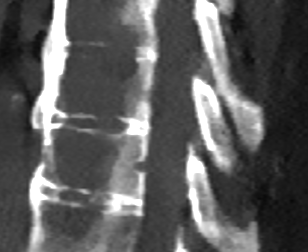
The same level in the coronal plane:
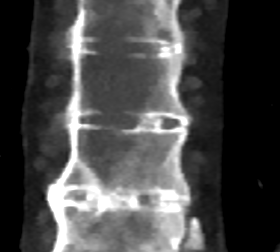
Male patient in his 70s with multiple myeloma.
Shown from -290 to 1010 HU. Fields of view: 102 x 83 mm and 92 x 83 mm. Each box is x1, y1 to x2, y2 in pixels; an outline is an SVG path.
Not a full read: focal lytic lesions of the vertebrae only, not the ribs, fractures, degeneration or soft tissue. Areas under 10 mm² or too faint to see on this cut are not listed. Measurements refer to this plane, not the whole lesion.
Spine CT, one level in sagittal and coronal reformats, 40 keV virtual monoenergetic image; low-dose technique without contrast.
Thoracic spine.
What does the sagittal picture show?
Partly shown lytic lesion, outline M68 0H124L126 3L118 9L117 14L120 22L137 34V44L111 46L100 41L72 46L65 32Z.
30 x 21 mm lytic lesion, outline M72 54L82 58L135 60L138 67L126 82L122 115L103 119L92 113H69L56 106L65 61Z.
24 x 20 mm lytic lesion, outline M60 129L104 134L114 144L117 154L112 158L108 180L102 189L73 188L63 184L54 173L56 150L53 141Z.
20 x 14 mm lytic lesion, outline M49 205L96 207L100 213L83 237L78 240L68 239L70 243L68 247L63 236L51 235L41 216L42 211L46 210Z.
10 x 7 mm lytic lesion, outline M123 216L141 219L136 237L116 234V231L122 229L121 217Z.
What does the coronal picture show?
Partly shown lytic lesion, outline M87 0H127L129 4H143L145 14L139 16L142 22L141 32L134 36L127 35L121 41L108 42L99 41L96 36H85L84 28L90 21L98 19Z.
28 x 20 mm lytic lesion, outline M100 53L150 59L162 67L156 84L148 87L151 96L141 110L108 114L92 108L84 100L81 60Z.
19 x 15 mm lytic lesion, outline M90 130H111L118 136H124L133 142L129 150L121 153L118 171L108 183L103 182L96 174L95 169L90 166L89 157L83 151L82 148L87 142V132Z.
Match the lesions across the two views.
The lesion at x1=56 y1=54 x2=138 y2=119 (sagittal) is the one at x1=81 y1=53 x2=162 y2=114 (coronal): 27 mm front to back, 27 mm side to side, 22 mm tall.
Sagittal x1=53 y1=129 x2=117 y2=190 matches coronal x1=82 y1=130 x2=133 y2=183; AP 21 mm, transverse 17 mm, craniocaudal 20 mm.